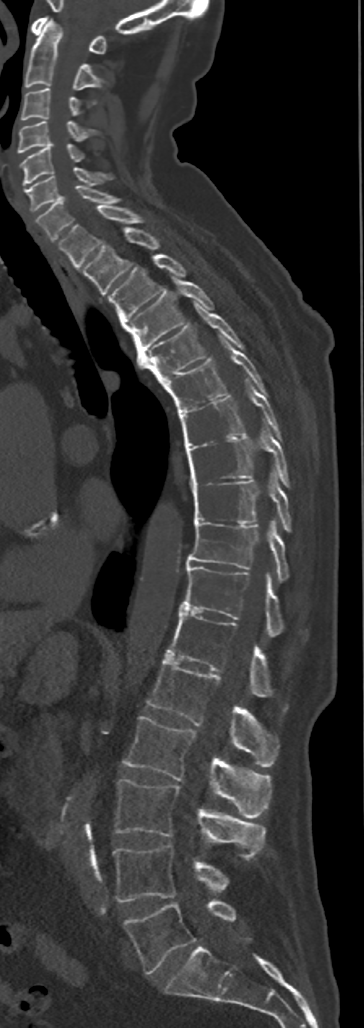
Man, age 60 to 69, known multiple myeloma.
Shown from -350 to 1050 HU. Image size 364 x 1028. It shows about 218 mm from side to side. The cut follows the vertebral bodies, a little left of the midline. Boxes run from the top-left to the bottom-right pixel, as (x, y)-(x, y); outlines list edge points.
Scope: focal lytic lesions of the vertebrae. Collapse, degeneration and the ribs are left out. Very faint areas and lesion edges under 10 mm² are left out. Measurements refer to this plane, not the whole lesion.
Sagittal CT reformat of the spine, conventional reconstruction; unenhanced low-dose dual-energy scan.
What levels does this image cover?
The image shows C1 to L5.
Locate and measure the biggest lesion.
Focal lytic lesion, 4.4 x 2.6 cm, outline (209, 405) (228, 422) (224, 441) (232, 445) (237, 467) (219, 477) (197, 477) (194, 451) (216, 443) (212, 440) (200, 444) (191, 442) (187, 417) (188, 413).
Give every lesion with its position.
- Focal lytic lesion, 0.5 x 0.3 cm, at (86, 74)-(91, 81).
- Focal lytic lesion, 1.1 x 0.8 cm, at (153, 344)-(170, 357).
- Focal lytic lesion, 4.4 x 2.6 cm, outline (209, 405) (228, 422) (224, 441) (232, 445) (237, 467) (219, 477) (197, 477) (194, 451) (216, 443) (212, 440) (200, 444) (191, 442) (187, 417) (188, 413).
- Focal lytic lesion, 2.9 x 2.1 cm, outline (221, 485) (238, 485) (237, 516) (229, 519) (206, 520) (200, 510) (199, 486).
- Focal lytic lesion, 2.2 x 1.5 cm, at (200, 526)-(235, 550).
- Focal lytic lesion, 3.2 x 2.1 cm, outline (206, 572) (225, 577) (231, 576) (234, 582) (241, 581) (243, 584) (240, 589) (235, 587) (231, 589) (226, 587) (224, 589) (224, 595) (232, 597) (232, 600) (227, 602) (225, 607) (215, 608) (212, 605) (207, 607) (192, 595) (192, 587) (197, 585) (199, 578) (204, 577).
- Focal lytic lesion, 3.5 x 2.5 cm, outline (192, 617) (205, 623) (232, 627) (227, 645) (223, 646) (219, 653) (220, 664) (210, 663) (204, 658) (195, 658) (177, 646) (177, 642) (182, 637) (182, 625).
- Focal lytic lesion, 3.0 x 2.2 cm, outline (176, 671) (181, 671) (198, 679) (213, 680) (215, 690) (204, 705) (205, 712) (197, 713) (195, 709) (186, 710) (181, 706) (174, 706) (173, 677) (176, 675).